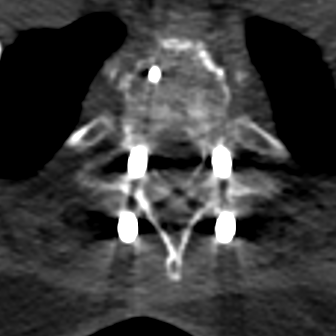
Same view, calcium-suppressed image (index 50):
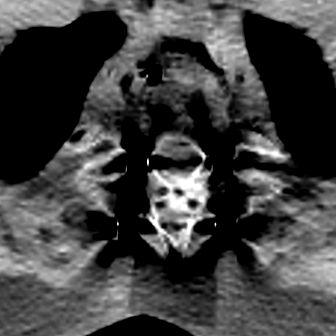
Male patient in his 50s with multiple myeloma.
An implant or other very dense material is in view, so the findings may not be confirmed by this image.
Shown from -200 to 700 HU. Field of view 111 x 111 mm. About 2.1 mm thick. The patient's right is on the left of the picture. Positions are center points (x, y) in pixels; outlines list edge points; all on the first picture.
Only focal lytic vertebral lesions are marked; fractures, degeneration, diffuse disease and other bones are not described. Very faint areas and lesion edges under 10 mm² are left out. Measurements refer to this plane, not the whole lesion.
Top picture: spine CT, axial close-up, conventional reconstruction; non-contrast, dual-layer spectral CT.
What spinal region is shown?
Thoracic spine.
The slice cuts parts of T1 and T2.
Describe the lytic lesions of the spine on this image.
Lytic lesion, 0.5 x 0.3 cm, at center (138, 87).
Lytic lesion, 0.4 x 0.3 cm, at center (210, 83).